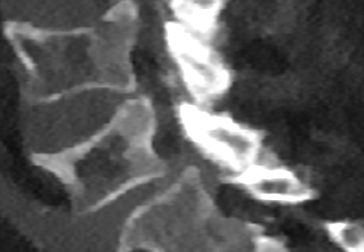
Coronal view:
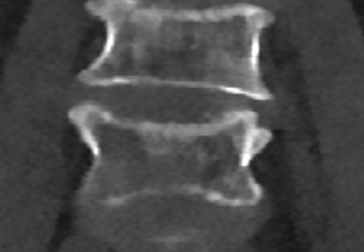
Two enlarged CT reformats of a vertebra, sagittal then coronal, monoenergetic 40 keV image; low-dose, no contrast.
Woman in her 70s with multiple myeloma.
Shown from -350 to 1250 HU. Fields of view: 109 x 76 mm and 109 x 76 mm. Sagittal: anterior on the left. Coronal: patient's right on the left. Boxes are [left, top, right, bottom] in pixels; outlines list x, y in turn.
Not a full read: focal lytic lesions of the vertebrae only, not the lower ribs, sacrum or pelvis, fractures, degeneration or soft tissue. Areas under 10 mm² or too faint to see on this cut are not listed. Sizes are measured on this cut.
Region: lumbar spine.
The pictures are centered on L4. Neighbors in view: L2, L3 and L5.
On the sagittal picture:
Focal lytic lesion, 11 x 7 mm, at [65, 36, 89, 68].
Focal lytic lesion, 17 x 11 mm, at [78, 136, 122, 178].
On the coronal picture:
- Focal lytic lesion, 12 x 8 mm, at [98, 124, 136, 152].
- Focal lytic lesion, 16 x 11 mm, at [201, 134, 238, 182].
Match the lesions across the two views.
Sagittal [78, 136, 122, 178] matches coronal [201, 134, 238, 182]; AP 13 mm, transverse 11 mm, craniocaudal 14 mm.